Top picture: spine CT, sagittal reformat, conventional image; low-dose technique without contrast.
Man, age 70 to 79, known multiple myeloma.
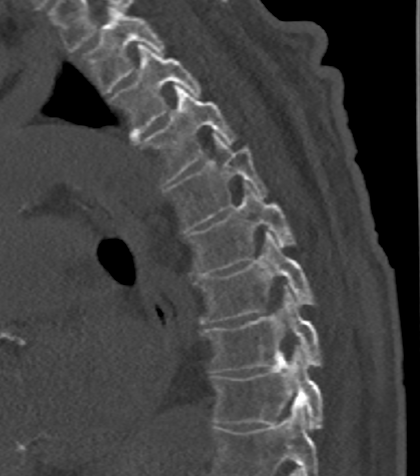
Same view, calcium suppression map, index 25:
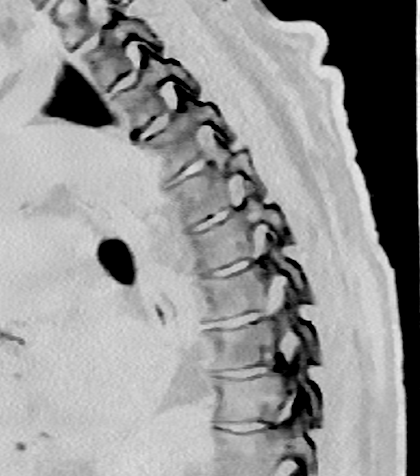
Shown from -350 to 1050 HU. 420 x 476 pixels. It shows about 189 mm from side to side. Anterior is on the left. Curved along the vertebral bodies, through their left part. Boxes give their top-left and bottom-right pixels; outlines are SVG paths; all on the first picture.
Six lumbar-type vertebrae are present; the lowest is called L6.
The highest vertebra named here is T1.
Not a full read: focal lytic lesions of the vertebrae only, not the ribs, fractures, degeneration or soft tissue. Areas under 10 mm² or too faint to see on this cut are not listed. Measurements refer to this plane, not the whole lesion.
The image shows T1 to T10.
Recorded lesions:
[{"label": "lytic lesion", "size": "partly shown", "location": "x1=58 y1=0 x2=73 y2=16"},
{"label": "lytic lesion", "size": "10 by 8 mm", "location": "x1=64 y1=22 x2=83 y2=42"},
{"label": "lytic lesion", "size": "10 by 5 mm", "location": "x1=264 y1=443 x2=285 y2=456"}]